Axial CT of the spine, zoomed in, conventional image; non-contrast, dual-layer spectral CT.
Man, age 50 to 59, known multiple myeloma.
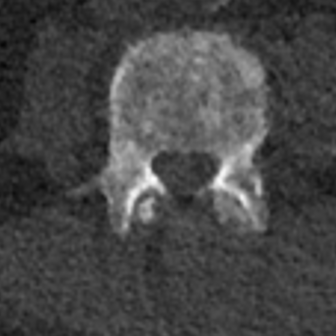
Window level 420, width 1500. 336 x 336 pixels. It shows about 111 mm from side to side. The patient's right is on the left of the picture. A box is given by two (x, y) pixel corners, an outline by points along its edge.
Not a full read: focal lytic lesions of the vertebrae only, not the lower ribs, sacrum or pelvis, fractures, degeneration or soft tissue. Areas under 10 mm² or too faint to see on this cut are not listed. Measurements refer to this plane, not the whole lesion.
Lumbar spine.
Spine lesions on this image:
No lytic lesion is recorded on this cut.